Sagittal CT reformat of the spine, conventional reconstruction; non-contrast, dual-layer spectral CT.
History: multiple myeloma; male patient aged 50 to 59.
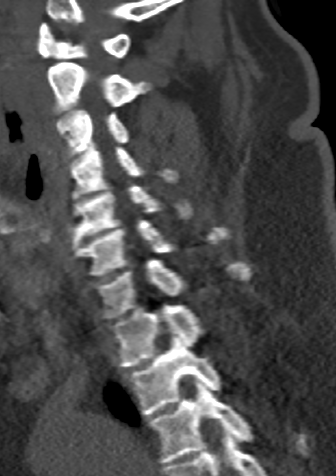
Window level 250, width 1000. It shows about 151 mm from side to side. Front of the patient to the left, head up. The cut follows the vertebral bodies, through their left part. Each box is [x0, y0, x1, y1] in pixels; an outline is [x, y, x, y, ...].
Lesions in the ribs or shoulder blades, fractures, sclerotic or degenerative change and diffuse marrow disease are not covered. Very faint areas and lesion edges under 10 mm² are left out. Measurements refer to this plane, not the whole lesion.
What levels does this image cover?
Vertebrae in view: C1 to T4.
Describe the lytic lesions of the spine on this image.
- Lytic lesion, partly visible, at [200, 463, 210, 475].